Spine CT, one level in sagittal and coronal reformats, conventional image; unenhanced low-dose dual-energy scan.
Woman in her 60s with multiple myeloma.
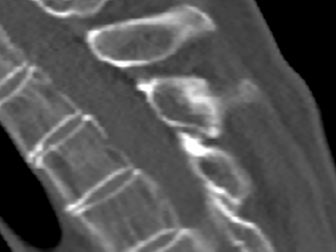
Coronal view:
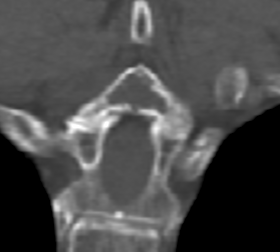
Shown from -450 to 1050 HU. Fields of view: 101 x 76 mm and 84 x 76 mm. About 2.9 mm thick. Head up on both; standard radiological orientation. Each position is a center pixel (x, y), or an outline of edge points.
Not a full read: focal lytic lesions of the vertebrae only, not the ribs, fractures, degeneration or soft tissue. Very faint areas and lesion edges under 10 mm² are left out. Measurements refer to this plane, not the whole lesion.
The pictures show the thoracic spine.
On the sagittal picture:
[{"label": "focal lytic lesion", "size": "0.6 x 0.4 cm", "location": "seen as 3 separate areas, of which the first was measured, center (27, 136), center (51, 94) and center (18, 102)"},
{"label": "focal lytic lesion", "size": "1.5 x 0.4 cm", "location": "outline (53, 152) (71, 168) (72, 178) (79, 193) (77, 196) (53, 167)", "density": "about -10 HU inside"},
{"label": "focal lytic lesion", "size": "1.6 x 0.6 cm", "location": "outline (158, 95) (173, 96) (179, 104) (187, 105) (192, 114) (201, 115) (203, 120) (188, 122) (169, 117) (157, 103)", "density": "about 20 HU inside"}]
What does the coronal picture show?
[{"label": "focal lytic lesion", "size": "1.6 x 0.9 cm", "location": "center (137, 93)", "density": "about 20 HU inside"},
{"label": "focal lytic lesion", "size": "0.6 x 0.3 cm", "location": "center (86, 240)"}]
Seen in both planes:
Sagittal center (180, 108) matches coronal center (137, 93).